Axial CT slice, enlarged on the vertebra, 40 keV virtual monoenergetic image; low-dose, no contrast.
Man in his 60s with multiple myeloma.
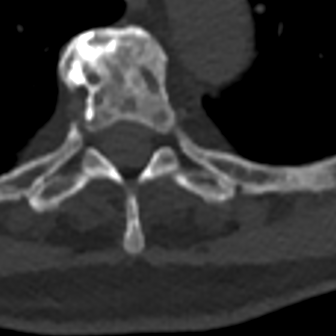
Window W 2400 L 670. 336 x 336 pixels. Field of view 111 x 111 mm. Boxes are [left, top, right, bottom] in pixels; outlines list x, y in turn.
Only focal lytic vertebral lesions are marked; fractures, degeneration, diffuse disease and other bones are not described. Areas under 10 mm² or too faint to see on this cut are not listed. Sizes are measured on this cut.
Region: thoracic spine.
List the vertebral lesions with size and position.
[{"label": "focal osteolytic lesion", "size": "4 x 3 mm", "location": "[87, 73, 99, 83]"},
{"label": "focal osteolytic lesion", "size": "6 x 3 mm", "location": "[94, 87, 105, 104]"},
{"label": "focal osteolytic lesion", "size": "5 x 4 mm", "location": "[121, 99, 136, 110]"},
{"label": "focal osteolytic lesion", "size": "9 x 4 mm", "location": "[142, 68, 158, 92]"},
{"label": "focal osteolytic lesion", "size": "4 x 3 mm", "location": "[153, 112, 164, 122]"}]